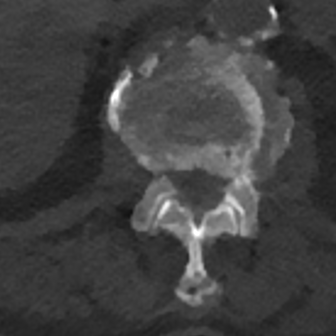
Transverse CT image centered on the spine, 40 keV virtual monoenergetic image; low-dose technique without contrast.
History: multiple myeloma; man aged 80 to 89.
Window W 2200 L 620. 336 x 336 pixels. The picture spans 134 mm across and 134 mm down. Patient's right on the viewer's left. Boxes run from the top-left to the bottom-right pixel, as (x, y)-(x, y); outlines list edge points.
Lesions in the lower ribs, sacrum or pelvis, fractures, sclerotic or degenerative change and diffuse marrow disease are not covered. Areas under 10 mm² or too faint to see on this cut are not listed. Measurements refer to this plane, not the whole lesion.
The slice lies in the lumbar spine.
The slice cuts parts of L1 and L2.
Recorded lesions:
No lytic lesion is recorded on this cut.